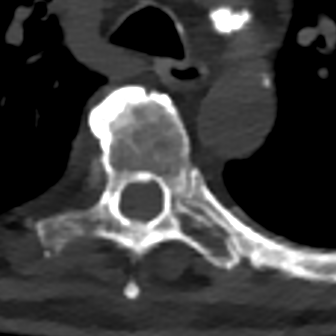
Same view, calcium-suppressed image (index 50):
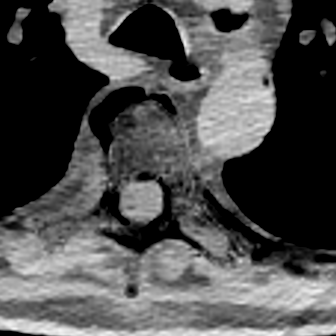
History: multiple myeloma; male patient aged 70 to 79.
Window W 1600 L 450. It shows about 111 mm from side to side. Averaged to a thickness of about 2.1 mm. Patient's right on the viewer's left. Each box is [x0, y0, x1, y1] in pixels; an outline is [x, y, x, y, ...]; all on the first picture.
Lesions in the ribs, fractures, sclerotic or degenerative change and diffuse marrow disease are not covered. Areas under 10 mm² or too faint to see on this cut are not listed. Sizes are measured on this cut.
Top picture: spine CT, axial close-up, monoenergetic 40 keV image; non-contrast, dual-layer spectral CT.
Region: thoracic spine.
Vertebra: [44, 88, 238, 268].
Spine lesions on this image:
No lytic lesion was outlined on this cut.